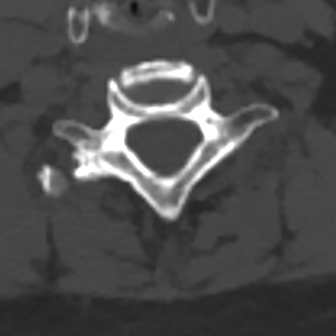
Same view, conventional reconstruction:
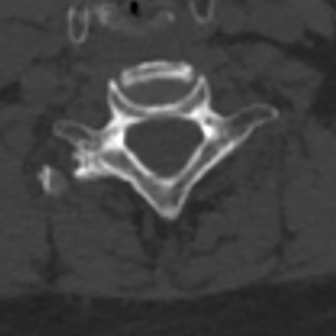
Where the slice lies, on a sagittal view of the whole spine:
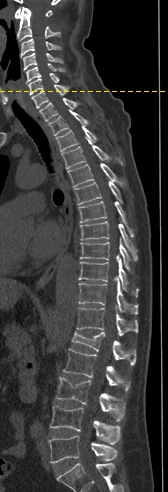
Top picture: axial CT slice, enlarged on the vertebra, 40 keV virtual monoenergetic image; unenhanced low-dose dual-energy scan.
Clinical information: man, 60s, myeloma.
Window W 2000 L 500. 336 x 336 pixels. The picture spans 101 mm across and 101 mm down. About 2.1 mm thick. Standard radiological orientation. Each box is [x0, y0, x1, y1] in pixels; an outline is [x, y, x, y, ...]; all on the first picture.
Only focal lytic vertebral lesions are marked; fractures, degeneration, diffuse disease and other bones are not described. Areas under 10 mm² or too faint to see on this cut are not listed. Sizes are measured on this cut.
The slice cuts parts of C6, C7 and T1.
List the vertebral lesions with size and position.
No lytic lesion was outlined on this cut.